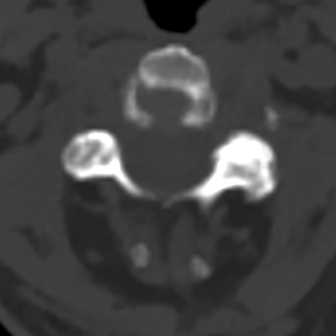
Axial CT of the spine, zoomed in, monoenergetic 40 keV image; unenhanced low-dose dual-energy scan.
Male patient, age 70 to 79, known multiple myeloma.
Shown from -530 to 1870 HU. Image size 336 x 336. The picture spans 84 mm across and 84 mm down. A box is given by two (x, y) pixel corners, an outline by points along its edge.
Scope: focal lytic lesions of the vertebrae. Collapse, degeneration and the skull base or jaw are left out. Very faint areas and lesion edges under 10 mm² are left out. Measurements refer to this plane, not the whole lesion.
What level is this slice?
Levels in the slice: C2 and C3.
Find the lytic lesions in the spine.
No focal lytic lesion is marked on this image.